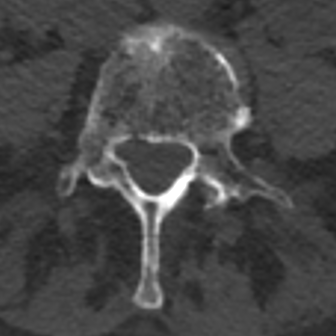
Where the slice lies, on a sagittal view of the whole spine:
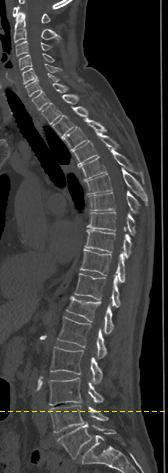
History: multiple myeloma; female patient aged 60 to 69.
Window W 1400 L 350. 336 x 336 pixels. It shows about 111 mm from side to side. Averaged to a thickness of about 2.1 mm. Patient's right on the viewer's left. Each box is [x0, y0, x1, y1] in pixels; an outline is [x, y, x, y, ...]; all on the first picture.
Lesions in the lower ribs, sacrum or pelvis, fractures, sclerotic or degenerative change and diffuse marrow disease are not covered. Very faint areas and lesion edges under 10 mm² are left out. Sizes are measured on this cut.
Top picture: axial CT of the spine, zoomed in, conventional image; unenhanced low-dose dual-energy scan.
The slice passes through L4.
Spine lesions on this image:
[{"label": "lytic lesion", "size": "15 x 12 mm", "location": "in 3 parts (size of the first), outline [175, 96, 178, 96, 184, 111, 192, 111, 190, 117, 184, 118, 174, 103, 167, 106, 167, 111, 179, 124, 186, 125, 185, 129, 166, 130, 162, 133, 152, 130, 150, 121, 156, 103, 165, 99, 172, 100], [118, 90, 134, 109] and [103, 107, 117, 126]"}]